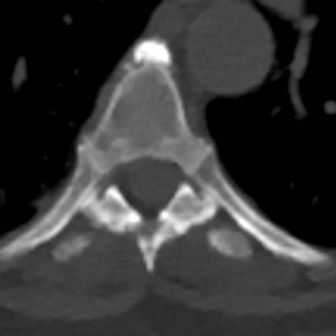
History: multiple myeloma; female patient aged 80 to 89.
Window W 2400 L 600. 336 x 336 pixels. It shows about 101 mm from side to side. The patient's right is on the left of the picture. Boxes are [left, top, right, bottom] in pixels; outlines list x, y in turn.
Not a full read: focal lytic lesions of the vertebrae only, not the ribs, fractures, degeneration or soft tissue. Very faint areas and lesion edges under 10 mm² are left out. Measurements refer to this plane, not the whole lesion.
Axial CT slice, enlarged on the vertebra, virtual monoenergetic reconstruction at 40 keV; low-dose, no contrast.
Region: thoracic spine.
Vertebra: [88, 39, 214, 268].
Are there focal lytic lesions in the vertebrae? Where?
No lytic lesion was outlined on this cut.